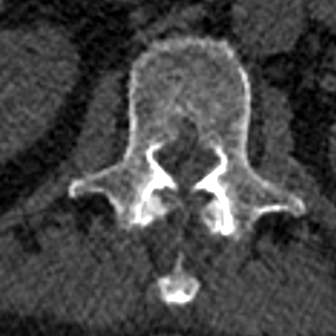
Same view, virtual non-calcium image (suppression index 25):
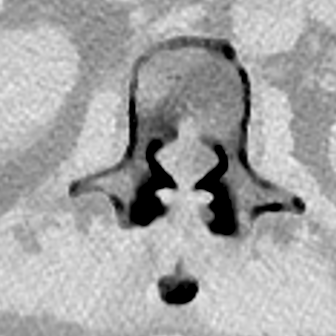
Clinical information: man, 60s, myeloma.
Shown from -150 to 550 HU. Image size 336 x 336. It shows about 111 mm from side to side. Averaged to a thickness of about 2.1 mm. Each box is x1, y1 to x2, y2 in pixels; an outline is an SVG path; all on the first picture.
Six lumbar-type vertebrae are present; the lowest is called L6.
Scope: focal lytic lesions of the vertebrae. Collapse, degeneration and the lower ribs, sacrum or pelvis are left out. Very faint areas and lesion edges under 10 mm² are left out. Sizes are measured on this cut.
Top picture: axial CT slice, enlarged on the vertebra, conventional image; non-contrast, dual-layer spectral CT.
The slice lies in the lumbar spine.
Levels in the slice: L1 and L2.
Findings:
No focal lytic lesion is marked on this image.